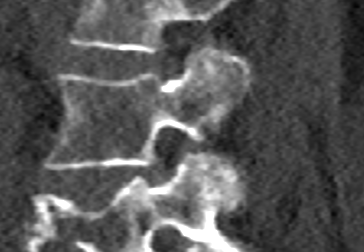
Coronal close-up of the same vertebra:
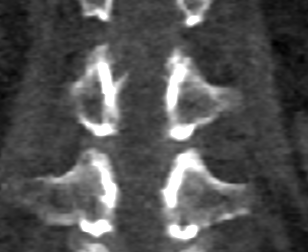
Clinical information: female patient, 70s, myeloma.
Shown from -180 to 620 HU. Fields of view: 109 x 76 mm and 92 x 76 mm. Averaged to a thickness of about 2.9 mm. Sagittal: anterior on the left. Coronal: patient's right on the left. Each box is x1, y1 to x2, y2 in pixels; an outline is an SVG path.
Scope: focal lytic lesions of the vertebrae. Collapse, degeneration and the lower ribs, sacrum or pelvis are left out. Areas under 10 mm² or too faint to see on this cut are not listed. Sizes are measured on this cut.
Spine CT, one level in sagittal and coronal reformats, standard (polyenergetic) image; low-dose, no contrast.
Region: lumbar spine.
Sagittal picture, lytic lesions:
Focal lytic lesion, 20 x 16 mm, at x1=90 y1=97 x2=144 y2=157. Focal lytic lesion, 12 x 7 mm, at x1=178 y1=95 x2=212 y2=121. Partly visible focal lytic lesion, seen as 2 separate areas, x1=41 y1=212 x2=127 y2=251 and x1=136 y1=216 x2=148 y2=231.
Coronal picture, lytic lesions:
Focal lytic lesion, 7 x 6 mm, at x1=83 y1=94 x2=101 y2=115. 10 x 5 mm focal lytic lesion, at x1=197 y1=190 x2=228 y2=208.
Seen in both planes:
Sagittal x1=178 y1=95 x2=212 y2=121 matches coronal x1=83 y1=94 x2=101 y2=115; AP 10 mm, transverse 6 mm, craniocaudal 8 mm.